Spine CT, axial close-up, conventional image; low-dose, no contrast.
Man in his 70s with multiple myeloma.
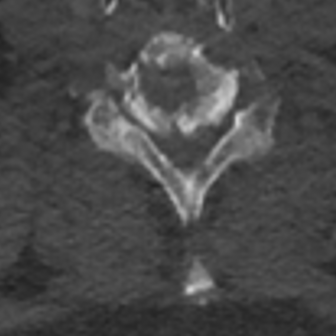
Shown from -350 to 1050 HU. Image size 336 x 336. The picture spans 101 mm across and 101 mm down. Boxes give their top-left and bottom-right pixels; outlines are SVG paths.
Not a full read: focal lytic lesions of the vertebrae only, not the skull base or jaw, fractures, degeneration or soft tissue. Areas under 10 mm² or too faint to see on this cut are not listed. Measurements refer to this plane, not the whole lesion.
Cervical spine.
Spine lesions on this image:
Focal lytic lesion, 2.0 x 1.4 cm, at x1=138 y1=64 x2=197 y2=111.